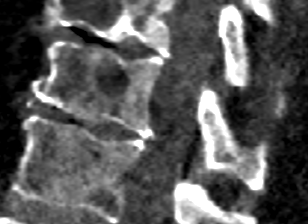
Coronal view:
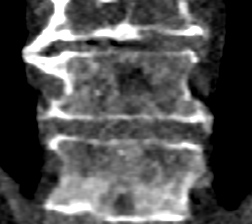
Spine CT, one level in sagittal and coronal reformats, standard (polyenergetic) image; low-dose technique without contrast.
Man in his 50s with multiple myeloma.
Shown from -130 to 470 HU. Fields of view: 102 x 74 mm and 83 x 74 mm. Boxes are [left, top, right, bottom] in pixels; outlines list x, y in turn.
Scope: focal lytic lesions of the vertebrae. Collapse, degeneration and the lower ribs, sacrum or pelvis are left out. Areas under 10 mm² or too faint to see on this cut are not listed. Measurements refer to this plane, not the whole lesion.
Thoracic spine.
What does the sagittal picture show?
- Focal lytic lesion, partly visible, seen as 2 separate areas, outline [60, 0, 136, 0, 125, 4, 113, 15, 113, 20, 105, 27, 96, 27, 85, 20, 67, 15] and [136, 15, 144, 27]; attenuation near 0 HU.
- Focal lytic lesion, 11 x 10 mm, outline [113, 65, 123, 70, 127, 84, 122, 93, 108, 96, 98, 88, 96, 74, 99, 70]; attenuation near -40 HU.
- Focal lytic lesion, 6 x 3 mm, at [42, 134, 52, 152].
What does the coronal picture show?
- Focal lytic lesion, partly visible, outline [73, 0, 92, 0, 97, 6, 112, 0, 175, 0, 176, 17, 183, 23, 177, 29, 160, 23, 132, 23, 129, 21, 132, 14, 129, 10, 116, 23, 82, 25, 75, 23, 67, 14]; attenuation near 0 HU.
- Focal lytic lesion, 14 x 10 mm, outline [118, 63, 133, 63, 140, 67, 148, 76, 151, 90, 139, 94, 121, 94, 117, 88, 115, 76]; attenuation near -40 HU.
- Focal lytic lesion, 11 x 8 mm, outline [79, 142, 102, 146, 106, 154, 88, 162, 83, 167, 75, 151, 76, 143]; attenuation near 30 HU.
- Focal lytic lesion, 6 x 5 mm, at [147, 145, 163, 161].
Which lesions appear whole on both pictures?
Sagittal [96, 65, 127, 96] matches coronal [115, 63, 151, 94]; AP 10 mm, transverse 12 mm, craniocaudal 10 mm.